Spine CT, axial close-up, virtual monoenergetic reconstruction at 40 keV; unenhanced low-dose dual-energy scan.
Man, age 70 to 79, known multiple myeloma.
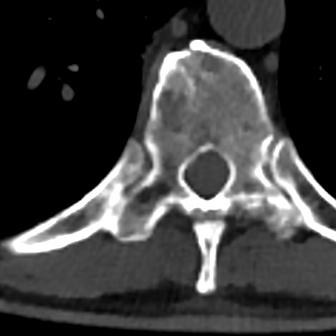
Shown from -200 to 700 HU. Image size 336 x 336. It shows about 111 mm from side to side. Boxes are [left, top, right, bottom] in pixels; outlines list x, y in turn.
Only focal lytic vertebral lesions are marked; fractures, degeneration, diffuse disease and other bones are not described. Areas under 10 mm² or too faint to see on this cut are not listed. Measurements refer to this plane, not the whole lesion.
The slice lies in the thoracic spine.
Lesions:
Osteolytic lesion, 8 x 5 mm, at [202, 53, 221, 71].
In all, one osteolytic lesion on this image.